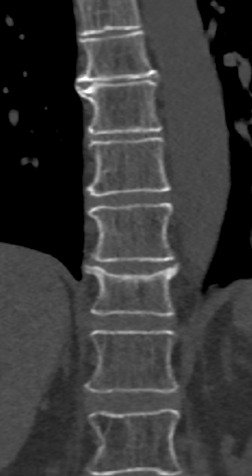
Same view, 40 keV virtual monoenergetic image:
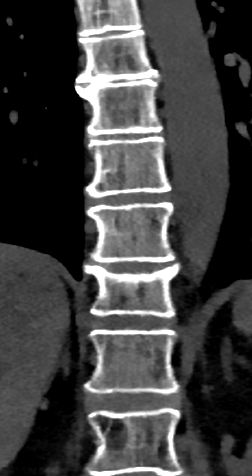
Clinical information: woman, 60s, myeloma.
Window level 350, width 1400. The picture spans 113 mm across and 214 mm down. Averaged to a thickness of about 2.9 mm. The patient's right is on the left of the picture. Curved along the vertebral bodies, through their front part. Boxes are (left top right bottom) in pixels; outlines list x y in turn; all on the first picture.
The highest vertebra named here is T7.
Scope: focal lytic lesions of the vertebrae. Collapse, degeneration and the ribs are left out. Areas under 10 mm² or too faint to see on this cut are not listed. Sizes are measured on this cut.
First image: coronal reconstruction of a spine CT, conventional reconstruction; low-dose, no contrast.
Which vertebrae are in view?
The image shows T7 to L2.
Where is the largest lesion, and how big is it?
21 x 12 mm osteolytic lesion, at (95 43 139 70).
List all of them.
8 x 5 mm osteolytic lesion, in 3 parts (size of the first), (99 11 113 25), (100 0 107 9) and (91 10 96 24).
21 x 12 mm osteolytic lesion, at (95 43 139 70).
18 x 11 mm osteolytic lesion, at (106 100 141 124).
16 x 6 mm osteolytic lesion, at (112 154 125 189).
7 x 2 mm osteolytic lesion, at (115 216 120 231).
11 x 6 mm osteolytic lesion, at (146 212 161 235).
9 x 5 mm osteolytic lesion, at (110 293 126 309).
6 x 4 mm osteolytic lesion, at (137 284 145 295).
12 x 6 mm osteolytic lesion, at (151 355 166 380).
18 x 12 mm osteolytic lesion, at (97 417 127 450).
16 x 11 mm osteolytic lesion, in 2 parts (size of the first), outline (162 436 164 436 167 441 164 458 167 463 166 465 171 468 146 465 146 463 156 463 158 461 158 448) and (145 431 154 446).